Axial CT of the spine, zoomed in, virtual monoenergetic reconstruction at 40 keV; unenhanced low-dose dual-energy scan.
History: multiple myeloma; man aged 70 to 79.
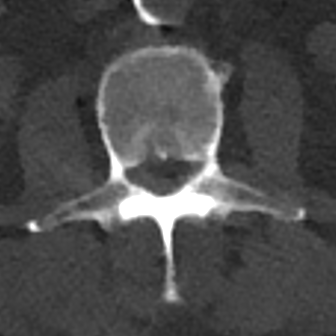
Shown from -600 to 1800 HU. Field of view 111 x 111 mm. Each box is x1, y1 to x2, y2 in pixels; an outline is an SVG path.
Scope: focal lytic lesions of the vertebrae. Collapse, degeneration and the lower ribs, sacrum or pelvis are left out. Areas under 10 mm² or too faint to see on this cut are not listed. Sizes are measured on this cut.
Region: lumbar spine.
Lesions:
No focal lytic lesion is marked on this image.